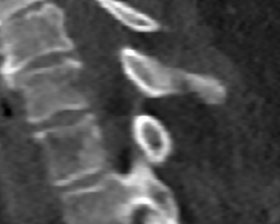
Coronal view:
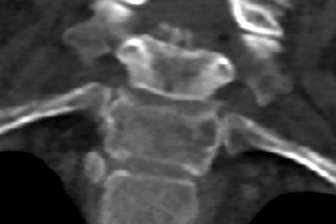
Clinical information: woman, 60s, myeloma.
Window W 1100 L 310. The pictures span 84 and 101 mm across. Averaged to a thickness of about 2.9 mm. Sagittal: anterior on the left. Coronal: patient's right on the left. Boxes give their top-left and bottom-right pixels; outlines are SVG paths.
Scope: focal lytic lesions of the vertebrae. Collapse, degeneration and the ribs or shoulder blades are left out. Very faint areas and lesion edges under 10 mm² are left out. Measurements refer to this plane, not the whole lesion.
Sagittal and coronal CT close-ups of one vertebra, conventional image; low-dose technique without contrast.
The pictures show the cervical and thoracic spine.
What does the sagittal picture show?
- 0.7 x 0.4 cm lytic lesion, at x1=57 y1=71 x2=78 y2=86.
- 1.1 x 0.8 cm lytic lesion, outline M74 136H80L82 139L81 148L75 152L78 159L68 161L64 157H55L49 139Z.
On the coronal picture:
- 1.2 x 0.9 cm lytic lesion, outline M171 58L194 74L190 77L186 73L183 74V79L167 91L163 88L164 77L157 69V65L160 61Z.
- 1.4 x 1.2 cm lytic lesion, outline M207 120L214 122V142L203 150L204 156L200 161H193L185 148V141L173 126H187L191 129L192 139L197 141L202 135L199 125Z.
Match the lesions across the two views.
Sagittal x1=57 y1=71 x2=78 y2=86 matches coronal x1=157 y1=58 x2=194 y2=91; AP 6 mm, transverse 11 mm, craniocaudal 10 mm.
The lesion at x1=49 y1=136 x2=82 y2=161 (sagittal) is the one at x1=173 y1=120 x2=214 y2=161 (coronal): 10 mm front to back, 12 mm side to side, 12 mm tall.